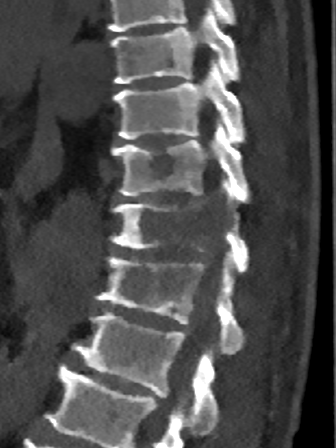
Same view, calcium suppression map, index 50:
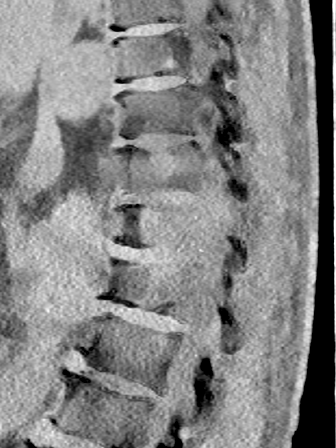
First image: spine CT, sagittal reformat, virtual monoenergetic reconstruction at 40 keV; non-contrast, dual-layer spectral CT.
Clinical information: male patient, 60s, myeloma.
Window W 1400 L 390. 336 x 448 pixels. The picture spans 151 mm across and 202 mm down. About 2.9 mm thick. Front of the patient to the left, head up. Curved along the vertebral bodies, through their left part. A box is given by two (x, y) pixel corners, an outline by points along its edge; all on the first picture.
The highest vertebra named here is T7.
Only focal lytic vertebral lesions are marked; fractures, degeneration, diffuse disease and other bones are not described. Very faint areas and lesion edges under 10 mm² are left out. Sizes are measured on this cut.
Vertebrae in view: T7 to L2.
Findings:
| Finding | Size | Location |
|---|---|---|
| lytic lesion | 14 x 11 mm | outline (162, 153) (167, 153) (175, 159) (172, 173) (163, 179) (151, 179) (150, 175) (154, 171) (149, 166) (148, 162) (152, 161) (154, 156) |
| lytic lesion | 28 x 16 mm | outline (146, 208) (152, 212) (180, 213) (180, 208) (194, 210) (198, 213) (196, 240) (184, 241) (176, 238) (172, 242) (163, 239) (143, 241) (139, 222) |
| lytic lesion | 18 x 13 mm | outline (140, 263) (144, 263) (145, 266) (150, 268) (151, 281) (148, 284) (148, 291) (145, 296) (139, 302) (136, 302) (129, 297) (122, 295) (119, 289) (121, 281) (125, 277) (125, 272) (129, 270) (129, 267) (139, 266) |
| lytic lesion | 6 x 5 mm | (106, 411)-(119, 422) |